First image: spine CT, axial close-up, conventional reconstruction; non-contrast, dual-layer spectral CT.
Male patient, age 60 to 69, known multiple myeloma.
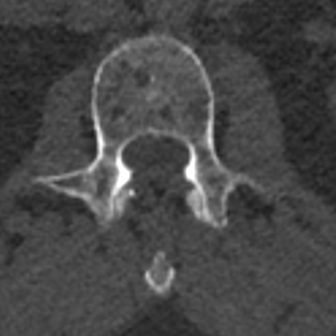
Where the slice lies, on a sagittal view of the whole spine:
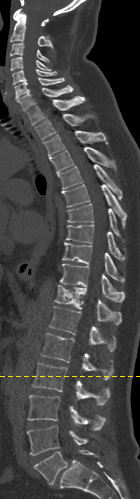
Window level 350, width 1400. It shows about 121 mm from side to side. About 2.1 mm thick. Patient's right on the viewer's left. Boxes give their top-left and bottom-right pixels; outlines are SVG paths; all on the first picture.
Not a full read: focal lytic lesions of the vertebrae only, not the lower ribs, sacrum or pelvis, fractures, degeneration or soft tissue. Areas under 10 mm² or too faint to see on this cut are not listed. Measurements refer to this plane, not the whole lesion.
The slice cuts parts of L1 and L2.
The vertebra's cross-section is at x1=37 y1=35 x2=261 y2=227.
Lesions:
Osteolytic lesion, 0.7 x 0.5 cm, at x1=133 y1=67 x2=148 y2=85.
Summary: one osteolytic lesion.